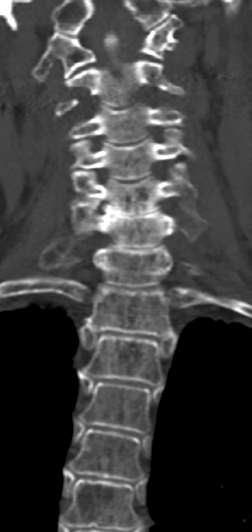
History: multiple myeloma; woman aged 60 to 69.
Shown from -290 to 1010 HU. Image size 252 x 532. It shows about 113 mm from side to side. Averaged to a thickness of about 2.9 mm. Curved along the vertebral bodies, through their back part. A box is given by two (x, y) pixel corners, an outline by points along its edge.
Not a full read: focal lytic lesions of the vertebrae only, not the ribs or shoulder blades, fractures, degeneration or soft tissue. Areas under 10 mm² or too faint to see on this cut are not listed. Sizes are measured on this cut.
Coronal CT reformat of the spine, conventional image; non-contrast, dual-layer spectral CT.
Vertebrae in view: C1 to T5.
Recorded lesions:
6 x 5 mm lytic lesion, at (70, 51)-(83, 61). 6 x 4 mm lytic lesion, at (91, 359)-(101, 372). 14 x 10 mm lytic lesion, at (119, 343)-(142, 372). Lytic lesion, 11 x 7 mm, at (78, 491)-(94, 513).
Summary: four lytic lesions. The largest measures 14 x 10 mm.